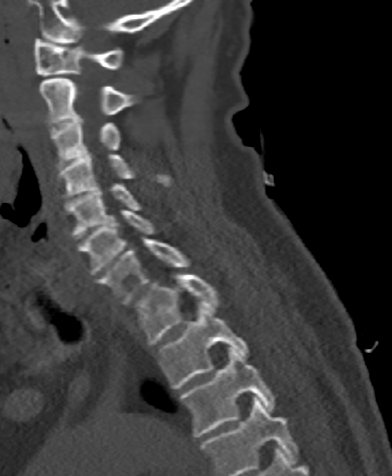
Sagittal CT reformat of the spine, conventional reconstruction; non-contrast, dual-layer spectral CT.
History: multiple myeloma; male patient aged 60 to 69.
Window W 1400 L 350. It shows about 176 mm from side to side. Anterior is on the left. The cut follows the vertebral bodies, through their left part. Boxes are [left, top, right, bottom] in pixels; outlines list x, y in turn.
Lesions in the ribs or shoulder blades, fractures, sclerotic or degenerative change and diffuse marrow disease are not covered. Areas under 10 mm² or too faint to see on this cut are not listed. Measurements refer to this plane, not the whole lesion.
Vertebrae in view: C1 to T5.
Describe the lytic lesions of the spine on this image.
Osteolytic lesion, 8 by 8 mm, at [122, 274, 139, 291]; attenuation near 60 HU.